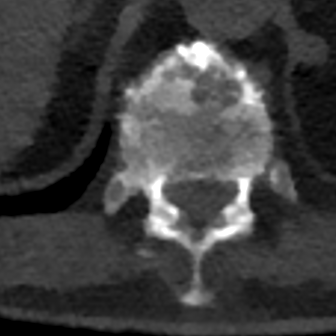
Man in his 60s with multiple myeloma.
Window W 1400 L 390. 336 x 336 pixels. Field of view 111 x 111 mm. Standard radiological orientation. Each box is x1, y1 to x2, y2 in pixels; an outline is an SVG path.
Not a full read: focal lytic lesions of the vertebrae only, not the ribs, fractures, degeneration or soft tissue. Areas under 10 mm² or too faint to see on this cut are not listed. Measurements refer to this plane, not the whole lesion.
Axial CT of the spine, zoomed in, 40 keV virtual monoenergetic image; low-dose, no contrast.
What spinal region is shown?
Region: thoracic spine.
Levels in the slice: T11 and T12.
Vertebra: x1=119 y1=42 x2=272 y2=226.
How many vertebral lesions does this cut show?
One osteolytic lesion.
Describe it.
22 by 11 mm osteolytic lesion, outline M184 65L192 69L195 77L207 72L215 80L234 81L239 93L236 91L226 93L233 95L237 100L236 103L223 109L220 107L219 100L208 98L202 103L192 100L191 90L196 87V84L185 75L182 69Z.